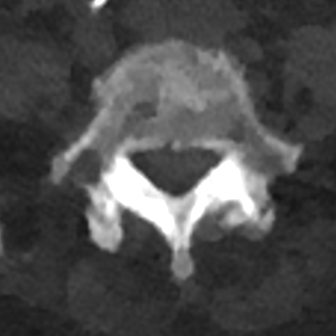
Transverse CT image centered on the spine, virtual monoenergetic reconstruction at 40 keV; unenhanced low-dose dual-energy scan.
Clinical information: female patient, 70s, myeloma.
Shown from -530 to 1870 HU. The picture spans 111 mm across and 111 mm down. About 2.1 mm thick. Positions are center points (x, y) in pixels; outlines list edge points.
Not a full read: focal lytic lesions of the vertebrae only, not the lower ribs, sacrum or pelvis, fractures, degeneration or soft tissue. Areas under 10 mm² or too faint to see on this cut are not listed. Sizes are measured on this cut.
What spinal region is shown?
Lumbar spine.
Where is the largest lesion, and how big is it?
Lytic lesion, 10 x 7 mm, outline (83, 153) (93, 153) (96, 162) (95, 181) (87, 181) (85, 174) (74, 168) (77, 159).
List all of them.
Lytic lesion, 10 x 7 mm, outline (83, 153) (93, 153) (96, 162) (95, 181) (87, 181) (85, 174) (74, 168) (77, 159).
Lytic lesion, 8 x 5 mm, at center (144, 110).
Lytic lesion, 7 x 6 mm, at center (237, 130).